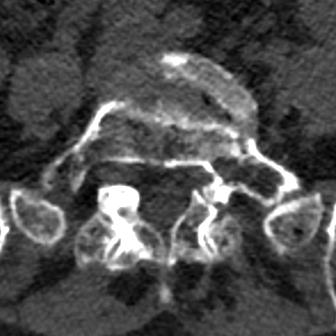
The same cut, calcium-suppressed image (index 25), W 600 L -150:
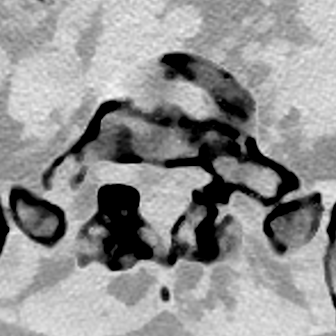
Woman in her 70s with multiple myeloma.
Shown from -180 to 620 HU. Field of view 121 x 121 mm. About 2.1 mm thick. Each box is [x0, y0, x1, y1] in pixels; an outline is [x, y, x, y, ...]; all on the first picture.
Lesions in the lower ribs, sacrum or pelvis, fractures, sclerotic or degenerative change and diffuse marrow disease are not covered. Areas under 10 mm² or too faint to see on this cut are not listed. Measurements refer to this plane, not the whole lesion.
First image: transverse CT image centered on the spine, conventional image; low-dose, no contrast.
Lumbar spine.
Levels in the slice: L4 and L5.
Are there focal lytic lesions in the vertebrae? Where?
9 x 6 mm osteolytic lesion, at [162, 138, 184, 155].
In all, one osteolytic lesion on this image.